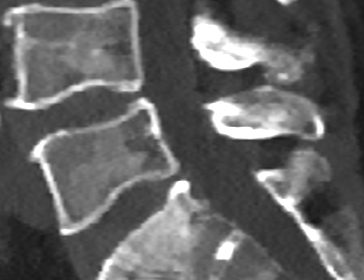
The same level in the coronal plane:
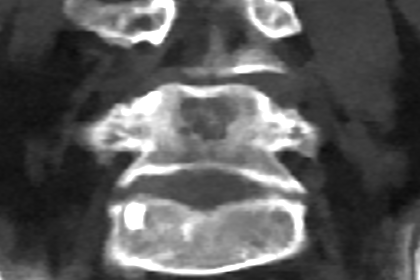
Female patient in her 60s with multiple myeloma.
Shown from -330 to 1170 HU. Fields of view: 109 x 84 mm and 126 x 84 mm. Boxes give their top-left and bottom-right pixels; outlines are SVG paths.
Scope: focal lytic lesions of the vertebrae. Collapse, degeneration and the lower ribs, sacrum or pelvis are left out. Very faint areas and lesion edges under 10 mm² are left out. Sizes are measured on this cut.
Two enlarged CT reformats of a vertebra, sagittal then coronal, monoenergetic 40 keV image; low-dose, no contrast.
Region: lumbar spine.
Centered on L5. Also in view: L4.
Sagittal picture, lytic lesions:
- 5 by 3 mm focal osteolytic lesion, at x1=66 y1=73 x2=81 y2=83.
- 18 by 10 mm focal osteolytic lesion, outline M141 110H144L150 119L144 124V135L153 136L156 140L159 150L166 159L162 164L146 166L144 161L147 152L129 150L125 145V129L122 125Z.
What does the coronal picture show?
17 by 13 mm focal osteolytic lesion, at x1=180 y1=97 x2=235 y2=139.
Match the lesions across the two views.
Sagittal x1=122 y1=110 x2=166 y2=166 matches coronal x1=180 y1=97 x2=235 y2=139; AP 13 mm, transverse 17 mm, craniocaudal 17 mm.